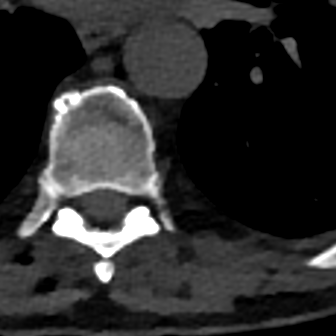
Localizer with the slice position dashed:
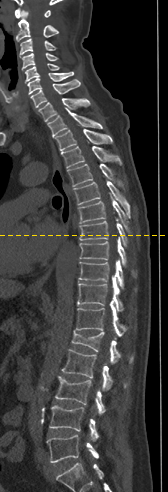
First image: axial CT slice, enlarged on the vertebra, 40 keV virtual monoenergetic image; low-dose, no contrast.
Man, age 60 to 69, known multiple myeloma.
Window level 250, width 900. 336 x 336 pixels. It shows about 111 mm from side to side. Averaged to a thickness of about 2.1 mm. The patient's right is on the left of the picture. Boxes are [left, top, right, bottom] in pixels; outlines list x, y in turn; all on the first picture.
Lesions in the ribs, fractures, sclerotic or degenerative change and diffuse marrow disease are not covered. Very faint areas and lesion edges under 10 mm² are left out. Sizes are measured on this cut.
The slice cuts parts of T8 and T9.
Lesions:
Focal osteolytic lesion, 1.0 x 0.4 cm, at [102, 104, 128, 124].
Total: one focal osteolytic lesion.